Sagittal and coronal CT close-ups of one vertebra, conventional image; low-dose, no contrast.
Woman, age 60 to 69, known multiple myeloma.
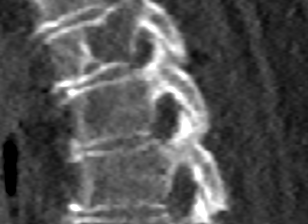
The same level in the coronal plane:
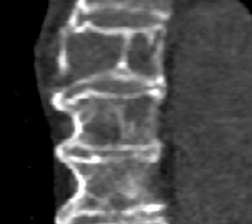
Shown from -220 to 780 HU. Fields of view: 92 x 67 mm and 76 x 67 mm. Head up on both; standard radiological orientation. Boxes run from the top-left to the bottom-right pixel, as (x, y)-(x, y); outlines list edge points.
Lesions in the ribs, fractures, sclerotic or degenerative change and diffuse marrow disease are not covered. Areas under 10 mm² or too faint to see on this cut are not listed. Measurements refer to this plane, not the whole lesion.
The pictures show the thoracic spine.
Centered on T6. Neighbors in view: T4, T5, T7 and T8.
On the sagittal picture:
[{"label": "lytic lesion", "size": "16 by 13 mm", "location": "(87, 15)-(129, 62)"},
{"label": "lytic lesion", "size": "11 by 7 mm", "location": "(84, 94)-(109, 131)"}]
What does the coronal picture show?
[{"label": "lytic lesion", "size": "28 by 14 mm", "location": "(66, 33)-(153, 80)"},
{"label": "lytic lesion", "size": "11 by 8 mm", "location": "(85, 116)-(120, 144)"},
{"label": "lytic lesion", "size": "10 by 7 mm", "location": "(124, 97)-(149, 129)"}]
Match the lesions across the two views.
Sagittal (87, 15)-(129, 62) matches coronal (66, 33)-(153, 80); AP 13 mm, transverse 26 mm, craniocaudal 14 mm.
The lesion at (84, 94)-(109, 131) (sagittal) is the one at (124, 97)-(149, 129) (coronal): 8 mm front to back, 8 mm side to side, 11 mm tall.